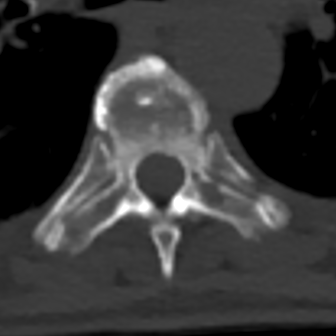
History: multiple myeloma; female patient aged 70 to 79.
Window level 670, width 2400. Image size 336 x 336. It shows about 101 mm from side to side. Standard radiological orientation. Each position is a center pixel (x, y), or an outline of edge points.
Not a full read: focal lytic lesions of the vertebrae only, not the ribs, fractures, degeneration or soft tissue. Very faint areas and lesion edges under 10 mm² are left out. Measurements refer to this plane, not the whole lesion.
Transverse CT image centered on the spine, virtual monoenergetic reconstruction at 40 keV; non-contrast, dual-layer spectral CT.
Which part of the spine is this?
Thoracic spine.
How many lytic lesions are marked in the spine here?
No focal lytic lesion is marked on this image.